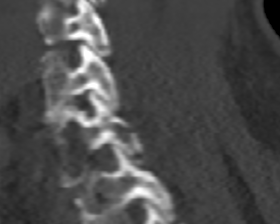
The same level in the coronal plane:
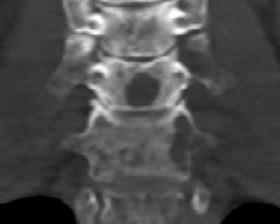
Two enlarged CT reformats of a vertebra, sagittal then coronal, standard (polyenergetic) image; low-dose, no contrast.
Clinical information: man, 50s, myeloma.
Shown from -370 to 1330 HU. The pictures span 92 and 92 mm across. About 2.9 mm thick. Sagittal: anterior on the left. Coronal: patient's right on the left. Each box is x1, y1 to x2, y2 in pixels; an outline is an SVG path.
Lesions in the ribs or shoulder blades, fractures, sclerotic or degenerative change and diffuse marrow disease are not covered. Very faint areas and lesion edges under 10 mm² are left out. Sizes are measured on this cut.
Region: cervical and thoracic spine.
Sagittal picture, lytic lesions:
- Focal osteolytic lesion, 18 mm, at x1=63 y1=122 x2=86 y2=176.
- Focal osteolytic lesion, 4 mm, at x1=95 y1=193 x2=106 y2=203.
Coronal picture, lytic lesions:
Focal osteolytic lesion, 12 mm, at x1=125 y1=73 x2=157 y2=106.
Focal osteolytic lesion, 7 mm, seen as 2 separate areas, of which the first was measured, x1=90 y1=148 x2=110 y2=160 and x1=129 y1=155 x2=141 y2=165.
Focal osteolytic lesion, 19 mm, at x1=169 y1=115 x2=194 y2=171.
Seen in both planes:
The lesion at x1=63 y1=122 x2=86 y2=176 (sagittal) is the one at x1=169 y1=115 x2=194 y2=171 (coronal): 8 mm front to back, 8 mm side to side, 19 mm tall.